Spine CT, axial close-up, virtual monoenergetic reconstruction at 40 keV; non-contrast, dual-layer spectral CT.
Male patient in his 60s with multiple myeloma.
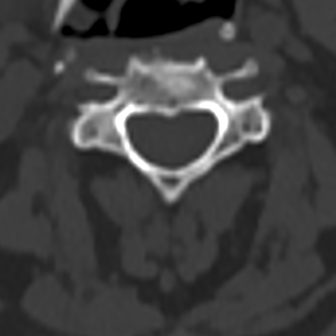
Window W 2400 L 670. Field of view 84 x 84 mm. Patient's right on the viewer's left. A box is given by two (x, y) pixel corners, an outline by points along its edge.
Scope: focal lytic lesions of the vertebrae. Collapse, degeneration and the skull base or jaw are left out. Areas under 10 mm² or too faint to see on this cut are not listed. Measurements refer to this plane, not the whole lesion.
Cervical spine.
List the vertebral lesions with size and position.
No lytic lesion is recorded on this cut.